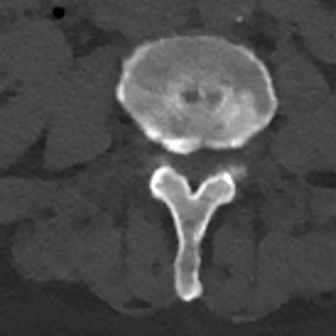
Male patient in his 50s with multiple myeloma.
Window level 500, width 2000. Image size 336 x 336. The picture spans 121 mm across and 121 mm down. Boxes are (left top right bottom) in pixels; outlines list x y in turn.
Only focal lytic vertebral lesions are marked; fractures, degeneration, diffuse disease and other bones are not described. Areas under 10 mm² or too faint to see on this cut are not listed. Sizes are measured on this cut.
Axial CT slice, enlarged on the vertebra, monoenergetic 40 keV image; unenhanced low-dose dual-energy scan.
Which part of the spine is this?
The slice lies in the lumbar spine.
Level: L3.
Vertebra: (117 34 276 300).
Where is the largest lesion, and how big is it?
No focal lytic lesion is marked on this image.